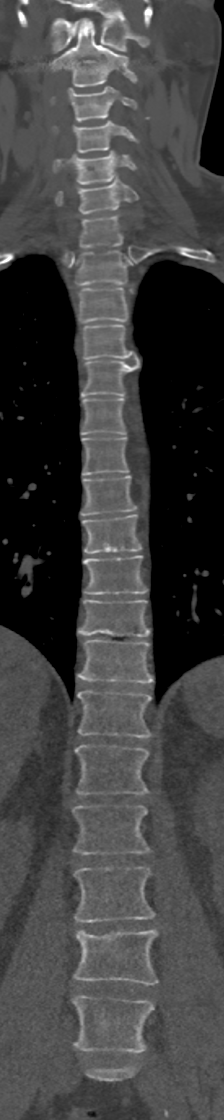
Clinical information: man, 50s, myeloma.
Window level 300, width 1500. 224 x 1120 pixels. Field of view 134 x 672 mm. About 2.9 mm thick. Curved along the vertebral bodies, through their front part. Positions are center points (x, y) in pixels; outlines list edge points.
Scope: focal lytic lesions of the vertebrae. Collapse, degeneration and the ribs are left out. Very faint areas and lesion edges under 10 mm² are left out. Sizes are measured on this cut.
Spine CT, coronal reformat, standard (polyenergetic) image; low-dose, no contrast.
Levels shown: C1 to L5.
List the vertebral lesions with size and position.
Focal osteolytic lesion, 1.0 x 0.4 cm, at center (87, 59). Focal osteolytic lesion, 0.4 x 0.3 cm, at center (90, 168). 1.9 x 0.8 cm focal osteolytic lesion, at center (101, 253); attenuation near 100 HU. Focal osteolytic lesion, 0.5 x 0.3 cm, at center (117, 347). Focal osteolytic lesion, 0.8 x 0.5 cm, at center (91, 465). 0.7 x 0.4 cm focal osteolytic lesion, at center (114, 539). Focal osteolytic lesion, 0.7 x 0.4 cm, at center (127, 542). Focal osteolytic lesion, 0.9 x 0.5 cm, at center (132, 628). Focal osteolytic lesion, 2.0 x 0.8 cm, at center (91, 1029); attenuation near 70 HU.
In all, nine focal osteolytic lesions on this image.